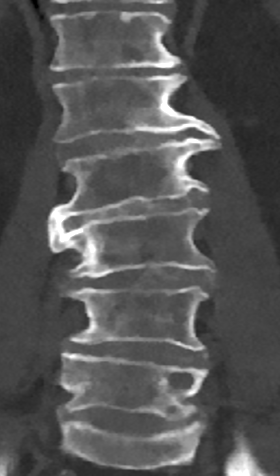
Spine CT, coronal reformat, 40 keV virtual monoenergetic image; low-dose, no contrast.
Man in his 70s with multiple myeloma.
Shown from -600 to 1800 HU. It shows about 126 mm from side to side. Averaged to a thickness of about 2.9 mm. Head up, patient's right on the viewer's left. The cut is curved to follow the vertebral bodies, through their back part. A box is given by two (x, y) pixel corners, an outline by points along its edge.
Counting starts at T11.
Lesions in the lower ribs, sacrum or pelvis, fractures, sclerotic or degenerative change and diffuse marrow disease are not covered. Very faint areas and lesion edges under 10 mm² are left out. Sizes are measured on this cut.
Levels shown: T11 to L5.
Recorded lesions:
Lytic lesion, 12 x 7 mm, at (168, 373)-(193, 388).